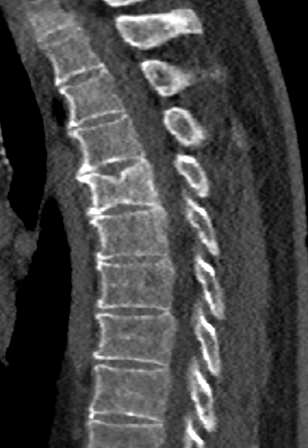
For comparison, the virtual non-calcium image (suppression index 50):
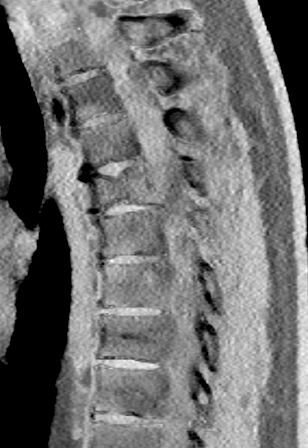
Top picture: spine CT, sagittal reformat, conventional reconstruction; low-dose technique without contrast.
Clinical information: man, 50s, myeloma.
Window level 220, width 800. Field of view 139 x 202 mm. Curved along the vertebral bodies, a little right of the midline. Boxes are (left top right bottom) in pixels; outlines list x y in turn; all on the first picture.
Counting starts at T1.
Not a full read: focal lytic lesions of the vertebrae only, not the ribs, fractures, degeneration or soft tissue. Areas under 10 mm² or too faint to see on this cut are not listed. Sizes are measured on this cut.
The image shows T1 to T10.
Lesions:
[{"label": "osteolytic lesion", "size": "7 x 3 mm", "location": "(100 187 114 195)"},
{"label": "osteolytic lesion", "size": "6 x 4 mm", "location": "(145 272 154 285)"}]